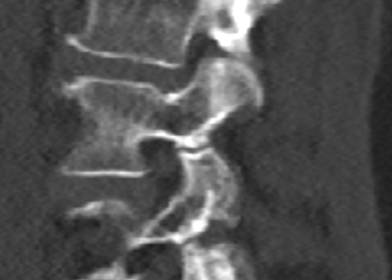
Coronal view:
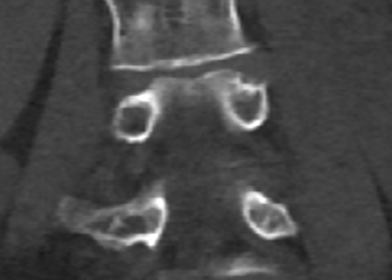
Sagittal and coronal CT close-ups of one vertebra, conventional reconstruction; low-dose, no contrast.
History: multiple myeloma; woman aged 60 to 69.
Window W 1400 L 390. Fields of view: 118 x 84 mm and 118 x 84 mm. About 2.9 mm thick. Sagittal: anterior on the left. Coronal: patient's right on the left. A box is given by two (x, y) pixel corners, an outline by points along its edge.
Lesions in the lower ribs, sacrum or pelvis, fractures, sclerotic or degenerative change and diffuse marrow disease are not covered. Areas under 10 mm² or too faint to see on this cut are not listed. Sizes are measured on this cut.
Region: lumbar spine.
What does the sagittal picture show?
Focal lytic lesion, 9 by 6 mm, at (153, 108)-(181, 130).
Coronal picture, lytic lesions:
Focal lytic lesion, partly visible, at (117, 0)-(132, 15). 7 by 6 mm focal lytic lesion, at (126, 110)-(145, 131).
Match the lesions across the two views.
Sagittal (153, 108)-(181, 130) matches coronal (126, 110)-(145, 131); AP 8 mm, transverse 6 mm, craniocaudal 7 mm.